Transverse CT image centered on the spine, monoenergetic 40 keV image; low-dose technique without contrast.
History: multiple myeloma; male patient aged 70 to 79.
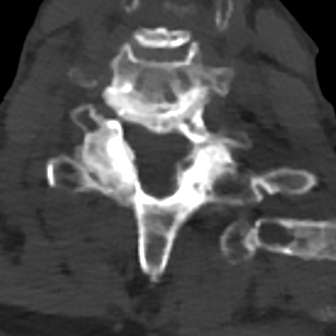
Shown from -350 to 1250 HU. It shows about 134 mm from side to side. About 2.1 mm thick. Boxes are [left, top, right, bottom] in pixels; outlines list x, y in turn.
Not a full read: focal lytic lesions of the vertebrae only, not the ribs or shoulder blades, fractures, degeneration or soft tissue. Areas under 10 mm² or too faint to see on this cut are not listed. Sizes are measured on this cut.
The slice lies in the cervical and thoracic spine.
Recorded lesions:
Lytic lesion, 6 mm, at [165, 88, 175, 101].
Lytic lesion, 5 mm, at [177, 70, 186, 81].